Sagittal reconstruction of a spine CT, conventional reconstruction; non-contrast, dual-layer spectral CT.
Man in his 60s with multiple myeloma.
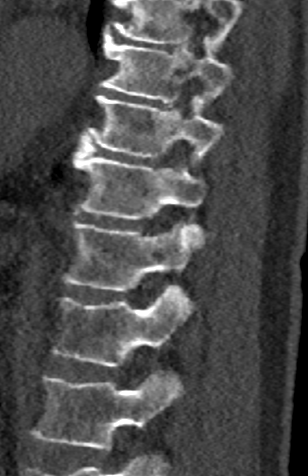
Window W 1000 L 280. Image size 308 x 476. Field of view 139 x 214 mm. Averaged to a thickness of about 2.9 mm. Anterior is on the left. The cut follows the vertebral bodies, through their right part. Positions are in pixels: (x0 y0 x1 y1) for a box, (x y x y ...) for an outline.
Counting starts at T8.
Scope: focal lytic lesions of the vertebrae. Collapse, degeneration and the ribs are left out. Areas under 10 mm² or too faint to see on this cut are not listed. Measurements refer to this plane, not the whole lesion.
Vertebrae in view: T8 to L3.
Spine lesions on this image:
- 7 x 5 mm lytic lesion, at (145 25 156 36).
- 6 x 6 mm lytic lesion, at (166 81 178 94).
- 21 x 11 mm lytic lesion, outline (115 107 128 107 136 111 149 111 154 132 133 132 134 129 129 123 125 122 125 120 135 113 133 111 115 110).
- 12 x 10 mm lytic lesion, outline (76 323 80 324 82 330 87 331 87 337 90 340 82 341 78 345 65 345 64 339 72 337 68 333).
- 11 x 7 mm lytic lesion, at (93 321 115 335).
- 21 x 12 mm lytic lesion, outline (99 395 111 400 114 403 114 406 122 411 121 413 112 415 110 417 111 419 107 421 78 419 77 416 82 413 80 407 83 404 83 401 98 398).